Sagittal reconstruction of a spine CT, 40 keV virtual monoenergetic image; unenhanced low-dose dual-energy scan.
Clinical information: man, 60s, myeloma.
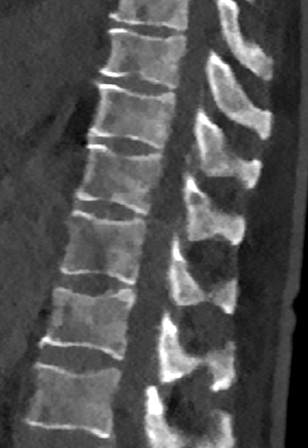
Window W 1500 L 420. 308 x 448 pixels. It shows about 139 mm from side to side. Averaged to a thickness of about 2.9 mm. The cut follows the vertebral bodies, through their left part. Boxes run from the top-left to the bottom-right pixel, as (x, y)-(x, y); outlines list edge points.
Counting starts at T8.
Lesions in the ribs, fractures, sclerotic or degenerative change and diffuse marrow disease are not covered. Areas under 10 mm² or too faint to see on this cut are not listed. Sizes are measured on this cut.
Levels shown: T8 to L2.
Lesions:
- 0.8 x 0.6 cm lytic lesion, at (136, 6)-(149, 22).
- 1.1 x 0.8 cm lytic lesion, outline (127, 53) (137, 54) (139, 58) (137, 61) (139, 65) (138, 70) (119, 70) (120, 63) (126, 60) (125, 56).
- 0.8 x 0.5 cm lytic lesion, at (103, 114)-(116, 127).
- 1.9 x 0.8 cm lytic lesion, outline (84, 236) (100, 239) (99, 241) (103, 244) (102, 247) (105, 251) (102, 253) (105, 260) (102, 267) (106, 269) (106, 272) (100, 272) (93, 268) (94, 253) (92, 251) (92, 244) (88, 242) (90, 239) (83, 238).
- 0.5 x 0.4 cm lytic lesion, at (63, 305)-(71, 315).
- 0.7 x 0.5 cm lytic lesion, at (38, 409)-(49, 423).